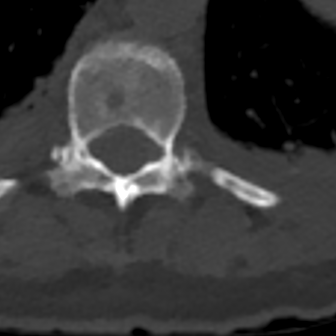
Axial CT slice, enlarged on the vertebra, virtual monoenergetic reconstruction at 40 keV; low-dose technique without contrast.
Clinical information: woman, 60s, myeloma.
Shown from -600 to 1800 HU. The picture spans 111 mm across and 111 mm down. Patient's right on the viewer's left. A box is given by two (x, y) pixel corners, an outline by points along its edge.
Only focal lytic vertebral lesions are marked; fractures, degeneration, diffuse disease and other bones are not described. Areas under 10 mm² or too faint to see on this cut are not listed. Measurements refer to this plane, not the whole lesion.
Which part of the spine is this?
The slice lies in the thoracic spine.
This is T11.
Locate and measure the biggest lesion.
Osteolytic lesion, 5 by 3 mm, at (110, 94)-(121, 104).